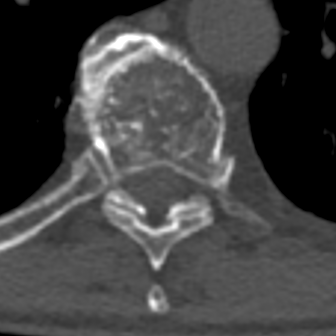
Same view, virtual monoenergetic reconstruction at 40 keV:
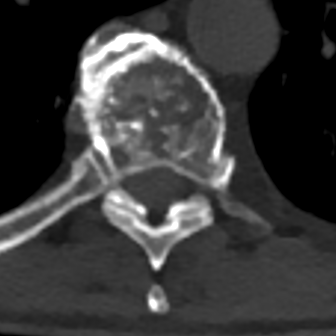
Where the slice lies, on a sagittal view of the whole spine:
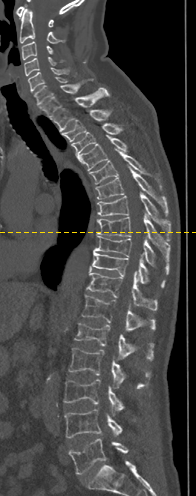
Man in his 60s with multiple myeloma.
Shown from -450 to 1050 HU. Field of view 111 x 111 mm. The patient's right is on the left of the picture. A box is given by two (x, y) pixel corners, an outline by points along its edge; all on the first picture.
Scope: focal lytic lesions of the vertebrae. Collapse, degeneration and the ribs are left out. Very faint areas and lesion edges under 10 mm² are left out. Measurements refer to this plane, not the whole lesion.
First image: transverse CT image centered on the spine, standard (polyenergetic) image; low-dose, no contrast.
The slice cuts parts of T7, T8 and T9.
Recorded lesions:
| Label | Size on this cut | Position |
|---|---|---|
| osteolytic lesion | 32 mm | in 4 parts (size of the first), outline (156, 60) (179, 66) (198, 82) (207, 95) (204, 114) (193, 122) (191, 130) (185, 130) (176, 122) (160, 126) (167, 137) (163, 143) (168, 153) (166, 157) (159, 157) (146, 138) (146, 115) (158, 116) (153, 102) (165, 101) (171, 93) (158, 74) (147, 77) (134, 73) (135, 66), (110, 146)-(130, 166), (108, 106)-(130, 118) and (132, 96)-(144, 104) |